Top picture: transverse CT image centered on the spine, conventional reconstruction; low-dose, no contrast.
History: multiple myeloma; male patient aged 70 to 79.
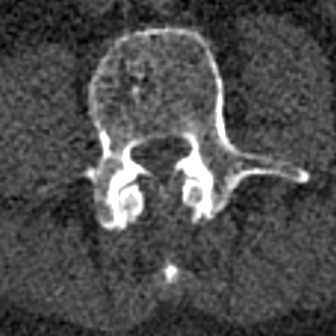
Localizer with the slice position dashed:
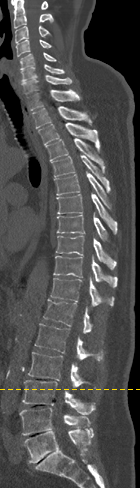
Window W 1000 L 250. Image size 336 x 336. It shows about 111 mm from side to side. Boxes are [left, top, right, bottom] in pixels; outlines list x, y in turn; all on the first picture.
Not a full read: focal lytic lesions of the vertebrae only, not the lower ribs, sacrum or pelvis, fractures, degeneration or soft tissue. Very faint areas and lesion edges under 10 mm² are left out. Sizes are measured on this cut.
The slice cuts parts of L2 and L3.
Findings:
| Label | Size on this cut | Position |
|---|---|---|
| osteolytic lesion | 15 x 6 mm, about -20 HU inside | outline [123, 73, 133, 76, 138, 82, 129, 89, 129, 103, 126, 105, 119, 102, 116, 111, 110, 116, 106, 112, 106, 107, 117, 93] |
| osteolytic lesion | 10 x 7 mm | [192, 89, 214, 113] |